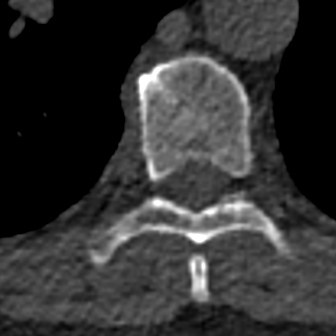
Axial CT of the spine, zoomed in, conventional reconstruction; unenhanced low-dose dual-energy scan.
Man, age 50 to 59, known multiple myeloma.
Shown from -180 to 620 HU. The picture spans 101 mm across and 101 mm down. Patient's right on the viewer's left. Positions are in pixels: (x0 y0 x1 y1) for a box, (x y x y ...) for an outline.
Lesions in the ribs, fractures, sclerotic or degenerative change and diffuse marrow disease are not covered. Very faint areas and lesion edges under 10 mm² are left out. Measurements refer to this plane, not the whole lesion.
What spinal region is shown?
Region: thoracic spine.
Levels in the slice: T7 and T8.
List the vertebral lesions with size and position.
No lytic lesion was outlined on this cut.